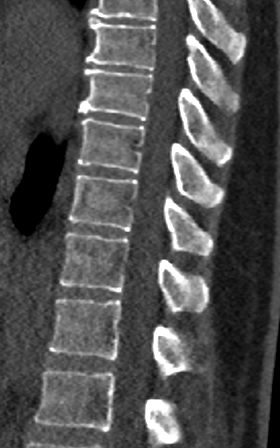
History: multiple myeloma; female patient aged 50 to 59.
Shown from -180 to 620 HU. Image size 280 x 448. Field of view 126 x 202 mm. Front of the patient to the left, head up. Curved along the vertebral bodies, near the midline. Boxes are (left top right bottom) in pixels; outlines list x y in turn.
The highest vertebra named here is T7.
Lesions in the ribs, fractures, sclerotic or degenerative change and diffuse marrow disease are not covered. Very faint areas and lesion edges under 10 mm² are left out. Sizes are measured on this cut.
Spine CT, sagittal reformat, conventional image; low-dose technique without contrast.
The image shows T7 to L3.
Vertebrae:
T7: (92 0 245 61)
T8: (87 20 239 106)
T9: (78 69 231 164)
T10: (78 120 223 206)
T11: (68 174 212 254)
T12: (60 233 208 312)
L1: (50 300 188 374)
L2: (35 371 179 443)
L3: (27 443 101 447)
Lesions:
[{"label": "focal lytic lesion", "size": "10 x 3 mm", "location": "(80 184 89 206)"},
{"label": "focal lytic lesion", "size": "13 x 10 mm", "location": "(86 395 107 421)"}]